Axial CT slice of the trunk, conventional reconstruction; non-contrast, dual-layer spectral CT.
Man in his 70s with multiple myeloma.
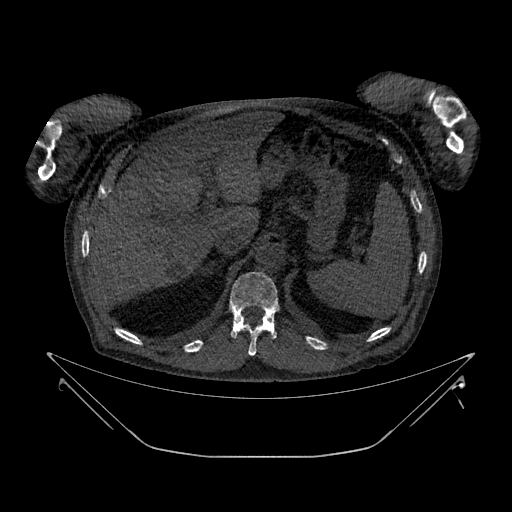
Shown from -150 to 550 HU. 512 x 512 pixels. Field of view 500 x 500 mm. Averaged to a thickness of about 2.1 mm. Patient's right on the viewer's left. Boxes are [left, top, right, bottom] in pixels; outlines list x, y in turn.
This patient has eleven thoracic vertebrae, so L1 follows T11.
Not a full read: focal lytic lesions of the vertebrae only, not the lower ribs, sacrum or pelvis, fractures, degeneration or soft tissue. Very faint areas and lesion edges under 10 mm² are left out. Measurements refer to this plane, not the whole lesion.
Region: thoracic and lumbar spine.
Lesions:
No lytic lesion was outlined on this cut.